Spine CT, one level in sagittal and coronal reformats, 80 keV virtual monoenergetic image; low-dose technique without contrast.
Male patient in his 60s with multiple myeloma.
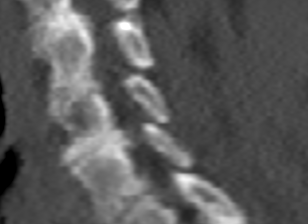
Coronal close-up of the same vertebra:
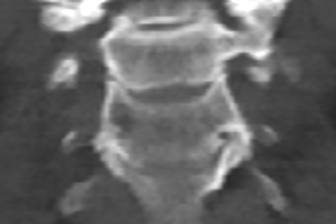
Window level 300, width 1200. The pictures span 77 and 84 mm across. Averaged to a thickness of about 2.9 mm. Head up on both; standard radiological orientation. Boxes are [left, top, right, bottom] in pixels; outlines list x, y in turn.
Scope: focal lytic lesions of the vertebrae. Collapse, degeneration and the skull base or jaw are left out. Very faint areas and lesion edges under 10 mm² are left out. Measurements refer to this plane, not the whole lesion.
The pictures show the cervical spine.
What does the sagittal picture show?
- Focal lytic lesion, 7 x 5 mm, at [68, 102, 88, 129].
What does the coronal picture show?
- Focal lytic lesion, 8 x 6 mm, at [113, 103, 135, 131].
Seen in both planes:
The lesion at [68, 102, 88, 129] (sagittal) is the one at [113, 103, 135, 131] (coronal): 5 mm front to back, 6 mm side to side, 7 mm tall.